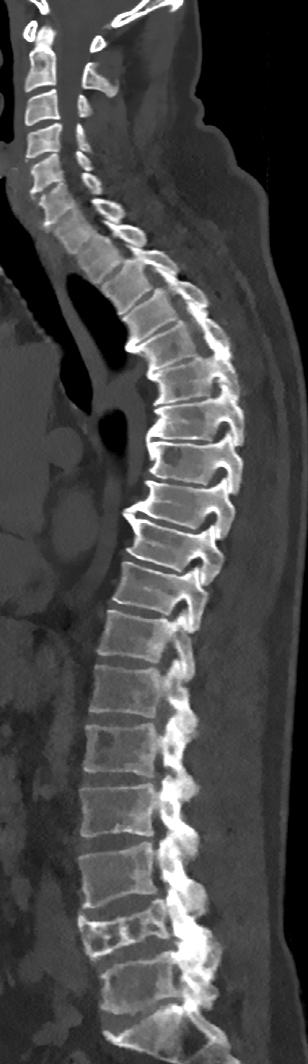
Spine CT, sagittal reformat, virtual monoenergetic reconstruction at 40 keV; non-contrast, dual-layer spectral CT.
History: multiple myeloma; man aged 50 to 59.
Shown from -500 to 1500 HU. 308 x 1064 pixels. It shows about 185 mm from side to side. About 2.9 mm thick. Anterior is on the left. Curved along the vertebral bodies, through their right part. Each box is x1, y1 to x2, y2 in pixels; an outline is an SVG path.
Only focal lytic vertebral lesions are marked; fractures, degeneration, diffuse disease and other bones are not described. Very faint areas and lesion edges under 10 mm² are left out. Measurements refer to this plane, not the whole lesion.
Vertebrae in view: C1 to L5.
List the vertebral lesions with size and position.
Lytic lesion, 7 mm, at x1=170 y1=343 x2=178 y2=354. 5 mm lytic lesion, at x1=175 y1=389 x2=180 y2=396. 13 mm lytic lesion, at x1=163 y1=447 x2=181 y2=465. Lytic lesion, 8 mm, at x1=140 y1=694 x2=152 y2=705. Lytic lesion, 12 mm, at x1=98 y1=730 x2=113 y2=748. Lytic lesion, 13 mm, seen as 2 separate areas, of which the first was measured, x1=108 y1=925 x2=118 y2=944 and x1=91 y1=938 x2=102 y2=949. Lytic lesion, 10 mm, seen as 2 separate areas, of which the first was measured, x1=128 y1=919 x2=139 y2=935 and x1=148 y1=925 x2=156 y2=929. 5 mm lytic lesion, at x1=111 y1=977 x2=116 y2=984.
Total: eight lytic lesions.